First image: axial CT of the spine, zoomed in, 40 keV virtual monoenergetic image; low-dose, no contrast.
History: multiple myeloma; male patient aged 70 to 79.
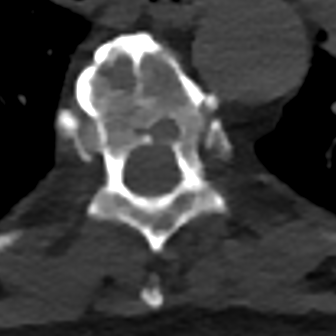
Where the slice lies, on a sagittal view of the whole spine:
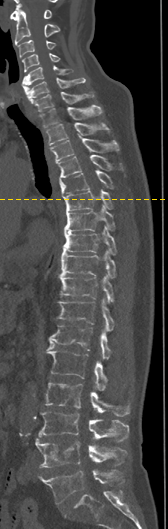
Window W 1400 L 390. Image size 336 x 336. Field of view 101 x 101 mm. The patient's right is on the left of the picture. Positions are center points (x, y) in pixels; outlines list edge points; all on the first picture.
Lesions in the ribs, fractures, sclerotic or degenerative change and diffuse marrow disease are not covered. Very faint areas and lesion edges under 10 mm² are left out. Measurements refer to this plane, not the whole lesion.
Levels in the slice: T5 and T6.
Spine lesions on this image:
| Finding | Size | Location |
|---|---|---|
| lytic lesion | 12 x 10 mm | center (117, 74) |
| lytic lesion | 12 x 6 mm | center (157, 129) |